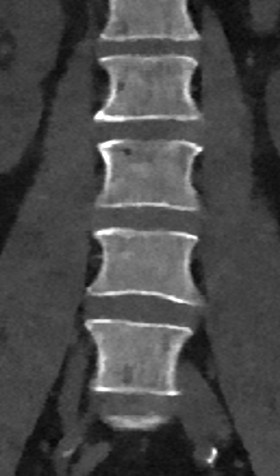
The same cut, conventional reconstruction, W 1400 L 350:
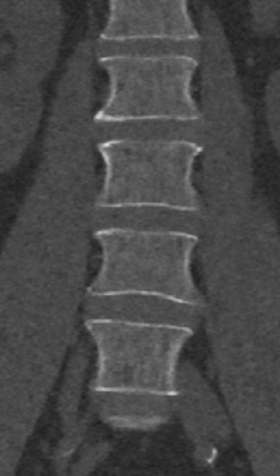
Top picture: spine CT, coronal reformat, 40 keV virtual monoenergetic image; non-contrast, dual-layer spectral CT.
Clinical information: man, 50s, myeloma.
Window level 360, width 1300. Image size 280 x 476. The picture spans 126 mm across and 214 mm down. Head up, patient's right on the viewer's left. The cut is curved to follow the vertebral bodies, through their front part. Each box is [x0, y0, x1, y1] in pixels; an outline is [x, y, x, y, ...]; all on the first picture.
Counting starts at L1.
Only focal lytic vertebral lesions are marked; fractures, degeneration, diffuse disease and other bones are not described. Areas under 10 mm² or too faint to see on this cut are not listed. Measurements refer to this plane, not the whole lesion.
Levels shown: L1 to L5.
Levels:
L1: [100, 0, 199, 39]
L2: [94, 56, 199, 121]
L3: [96, 140, 201, 210]
L4: [87, 229, 199, 303]
L5: [85, 319, 192, 394]
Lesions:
Focal lytic lesion, 0.6 x 0.4 cm, at [116, 22, 127, 34]. 0.9 x 0.7 cm focal lytic lesion, at [118, 365, 132, 383].
In all, two focal lytic lesions on this image. The largest measures 0.9 x 0.7 cm.